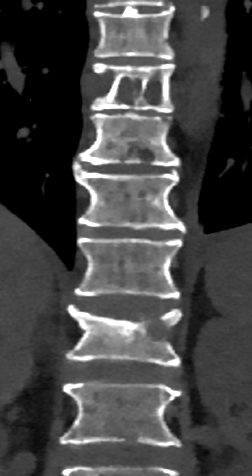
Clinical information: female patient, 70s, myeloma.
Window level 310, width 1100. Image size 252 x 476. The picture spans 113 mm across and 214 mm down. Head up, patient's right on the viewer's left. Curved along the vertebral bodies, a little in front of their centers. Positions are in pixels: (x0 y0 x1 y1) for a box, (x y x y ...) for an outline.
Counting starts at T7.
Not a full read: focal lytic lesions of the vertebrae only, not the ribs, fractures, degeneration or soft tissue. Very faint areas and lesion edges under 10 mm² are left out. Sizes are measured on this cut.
Spine CT, coronal reformat, virtual monoenergetic reconstruction at 40 keV; low-dose, no contrast.
The image shows T7 to L3.
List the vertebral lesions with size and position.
| Finding | Size | Location |
|---|---|---|
| osteolytic lesion | 22 x 13 mm | in 2 parts (size of the first), (116 75 161 104) and (99 70 115 95) |
| osteolytic lesion | 4 x 3 mm | (105 141 114 149) |
| osteolytic lesion | 13 x 8 mm | (127 141 154 163) |
| osteolytic lesion | 10 x 10 mm | (145 319 167 341) |